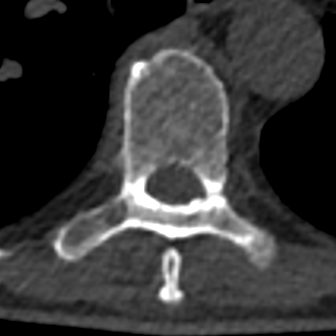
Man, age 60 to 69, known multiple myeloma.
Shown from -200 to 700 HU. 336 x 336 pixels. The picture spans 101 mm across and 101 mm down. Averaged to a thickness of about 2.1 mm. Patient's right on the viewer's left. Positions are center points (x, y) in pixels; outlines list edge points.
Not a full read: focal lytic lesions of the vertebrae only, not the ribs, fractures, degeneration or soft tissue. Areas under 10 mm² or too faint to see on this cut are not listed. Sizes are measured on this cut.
Transverse CT image centered on the spine, conventional reconstruction; low-dose, no contrast.
The slice lies in the thoracic spine.
Findings:
No lytic lesion was outlined on this cut.